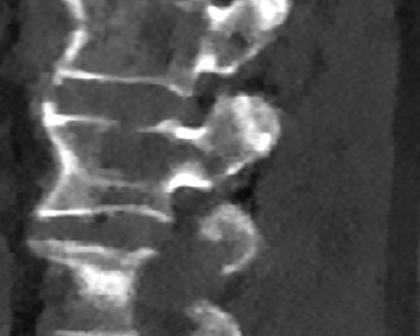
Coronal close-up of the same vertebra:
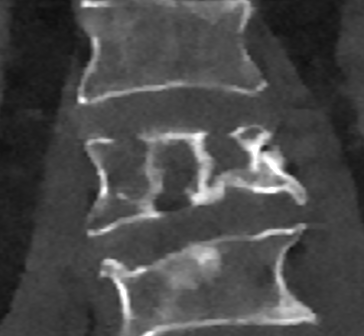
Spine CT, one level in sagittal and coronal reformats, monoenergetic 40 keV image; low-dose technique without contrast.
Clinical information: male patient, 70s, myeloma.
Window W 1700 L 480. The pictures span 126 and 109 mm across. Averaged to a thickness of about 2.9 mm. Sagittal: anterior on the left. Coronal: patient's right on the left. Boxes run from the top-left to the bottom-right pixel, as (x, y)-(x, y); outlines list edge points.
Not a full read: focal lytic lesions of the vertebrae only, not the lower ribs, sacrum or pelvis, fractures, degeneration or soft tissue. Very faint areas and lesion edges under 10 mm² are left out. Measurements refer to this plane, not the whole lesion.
The pictures show the lumbar spine.
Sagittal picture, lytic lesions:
Lytic lesion, 16 x 12 mm, at (137, 19)-(175, 67).
Lytic lesion, 28 x 16 mm, seen as 2 separate areas, of which the first was measured, outline (114, 127) (128, 127) (133, 135) (162, 135) (173, 144) (186, 146) (190, 155) (170, 166) (158, 179) (127, 180) (121, 169) (102, 167) (98, 154) (101, 138) and (101, 188)-(142, 204).
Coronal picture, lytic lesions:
- Lytic lesion, 18 x 14 mm, seen as 2 separate areas, of which the first was measured, (101, 137)-(148, 194) and outline (116, 199) (121, 205) (133, 211) (92, 228) (94, 219) (107, 214).
- Lytic lesion, 22 x 12 mm, seen as 2 separate areas, of which the first was measured, (155, 141)-(196, 213) and (205, 131)-(246, 174).
- Lytic lesion, 9 x 6 mm, at (137, 273)-(161, 300).
- Lytic lesion, 20 x 15 mm, at (221, 237)-(278, 288).